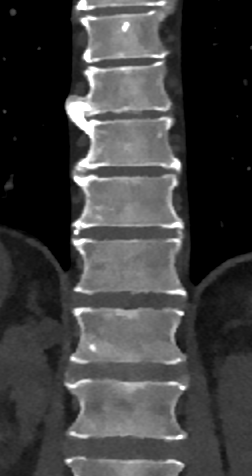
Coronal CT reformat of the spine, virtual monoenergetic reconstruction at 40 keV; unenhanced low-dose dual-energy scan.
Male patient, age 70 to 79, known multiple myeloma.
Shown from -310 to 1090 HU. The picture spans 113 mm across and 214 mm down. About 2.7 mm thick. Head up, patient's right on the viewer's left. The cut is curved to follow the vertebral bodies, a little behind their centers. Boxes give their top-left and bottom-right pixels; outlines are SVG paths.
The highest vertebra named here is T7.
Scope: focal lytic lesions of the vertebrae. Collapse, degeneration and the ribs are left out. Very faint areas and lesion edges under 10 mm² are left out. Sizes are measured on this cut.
Levels shown: T7 to L3.
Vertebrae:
T7: x1=76 y1=0 x2=163 y2=8; T8: x1=80 y1=11 x2=166 y2=61; T9: x1=68 y1=62 x2=171 y2=113; T10: x1=68 y1=112 x2=179 y2=168; T11: x1=74 y1=174 x2=182 y2=232; T12: x1=73 y1=237 x2=185 y2=294; L1: x1=71 y1=308 x2=183 y2=363; L2: x1=66 y1=379 x2=185 y2=439; L3: x1=66 y1=457 x2=183 y2=475
Lesions:
No focal lytic lesion is marked on this image.